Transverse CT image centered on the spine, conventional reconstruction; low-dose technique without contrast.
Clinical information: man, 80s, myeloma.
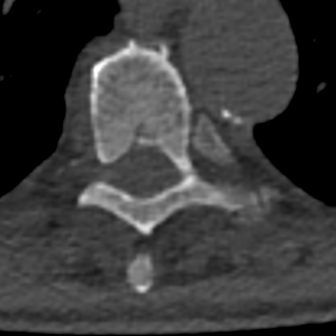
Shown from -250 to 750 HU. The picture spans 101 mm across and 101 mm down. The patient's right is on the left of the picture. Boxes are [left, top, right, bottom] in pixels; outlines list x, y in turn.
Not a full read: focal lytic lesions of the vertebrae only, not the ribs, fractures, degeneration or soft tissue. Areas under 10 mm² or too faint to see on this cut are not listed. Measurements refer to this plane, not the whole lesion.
The slice lies in the thoracic spine.
Recorded lesions:
No lytic lesion is recorded on this cut.